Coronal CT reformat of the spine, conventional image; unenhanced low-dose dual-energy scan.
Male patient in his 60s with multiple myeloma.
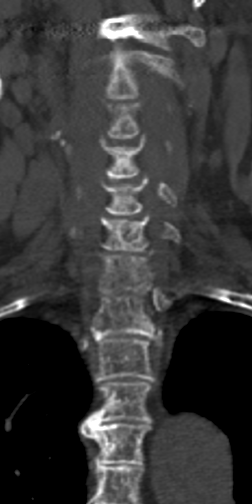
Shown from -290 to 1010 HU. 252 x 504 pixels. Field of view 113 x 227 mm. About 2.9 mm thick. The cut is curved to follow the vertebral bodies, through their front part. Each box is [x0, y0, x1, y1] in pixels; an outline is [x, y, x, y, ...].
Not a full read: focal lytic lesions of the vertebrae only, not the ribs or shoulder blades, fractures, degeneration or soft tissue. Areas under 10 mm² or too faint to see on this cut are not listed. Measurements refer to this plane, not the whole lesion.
Levels shown: C1 to T5.
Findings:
6 x 4 mm focal osteolytic lesion, at [121, 123, 131, 132]. Focal osteolytic lesion, 8 x 5 mm, at [98, 314, 111, 329]. 8 x 5 mm focal osteolytic lesion, at [112, 355, 122, 372]. 7 x 5 mm focal osteolytic lesion, at [116, 387, 129, 399]. 15 x 8 mm focal osteolytic lesion, outline [133, 429, 139, 431, 135, 436, 135, 441, 133, 443, 133, 458, 121, 458, 118, 450, 121, 450, 127, 444, 127, 437, 132, 434].
Summary: five focal osteolytic lesions. Largest: 15 x 8 mm.